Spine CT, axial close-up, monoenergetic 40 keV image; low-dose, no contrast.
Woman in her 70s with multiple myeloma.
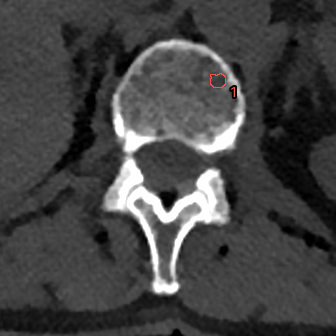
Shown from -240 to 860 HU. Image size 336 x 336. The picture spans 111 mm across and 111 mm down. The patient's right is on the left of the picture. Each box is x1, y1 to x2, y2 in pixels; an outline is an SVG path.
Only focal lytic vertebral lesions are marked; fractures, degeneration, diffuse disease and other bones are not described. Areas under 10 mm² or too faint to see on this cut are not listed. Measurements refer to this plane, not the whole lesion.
Thoracic and lumbar spine.
The vertebra's cross-section is at x1=103 y1=39 x2=244 y2=223.
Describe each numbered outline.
1. Focal osteolytic lesion, 5 x 4 mm, at x1=211 y1=74 x2=224 y2=86.